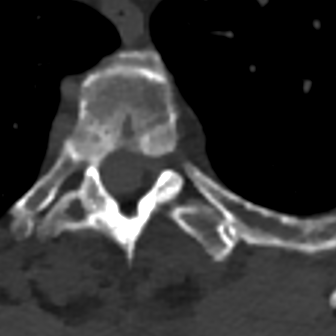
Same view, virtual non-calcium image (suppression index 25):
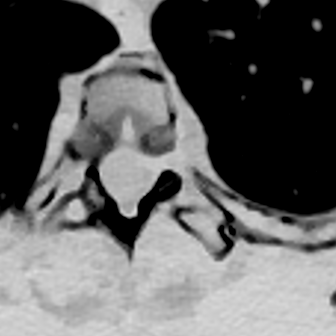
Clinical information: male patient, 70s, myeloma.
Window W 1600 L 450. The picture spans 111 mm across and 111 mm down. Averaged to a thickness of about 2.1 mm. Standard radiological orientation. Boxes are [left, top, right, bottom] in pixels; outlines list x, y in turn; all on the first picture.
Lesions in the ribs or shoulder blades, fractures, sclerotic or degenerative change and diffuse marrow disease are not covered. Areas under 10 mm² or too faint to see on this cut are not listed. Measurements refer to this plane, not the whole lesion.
Top picture: spine CT, axial close-up, monoenergetic 40 keV image; unenhanced low-dose dual-energy scan.
Region: thoracic spine.
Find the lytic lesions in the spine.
| Label | Size on this cut | Position |
|---|---|---|
| osteolytic lesion | 12 mm | [143, 81, 166, 112] |